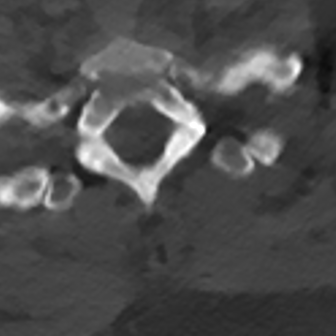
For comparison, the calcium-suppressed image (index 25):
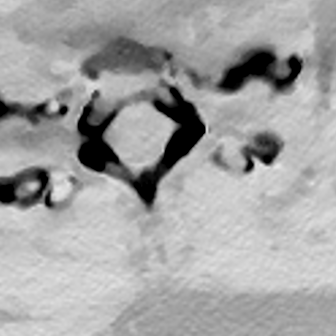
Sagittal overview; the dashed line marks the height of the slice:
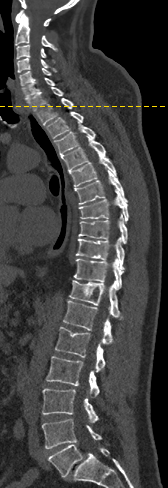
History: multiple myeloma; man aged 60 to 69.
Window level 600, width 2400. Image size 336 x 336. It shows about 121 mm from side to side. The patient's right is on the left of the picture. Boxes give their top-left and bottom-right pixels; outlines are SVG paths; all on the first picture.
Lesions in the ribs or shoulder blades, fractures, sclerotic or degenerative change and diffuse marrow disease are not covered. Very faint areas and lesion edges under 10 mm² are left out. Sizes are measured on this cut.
First image: axial CT of the spine, zoomed in, 40 keV virtual monoenergetic image; low-dose technique without contrast.
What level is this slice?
Levels in the slice: C7, T1 and T2.
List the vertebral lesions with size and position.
No lytic lesion is recorded on this cut.